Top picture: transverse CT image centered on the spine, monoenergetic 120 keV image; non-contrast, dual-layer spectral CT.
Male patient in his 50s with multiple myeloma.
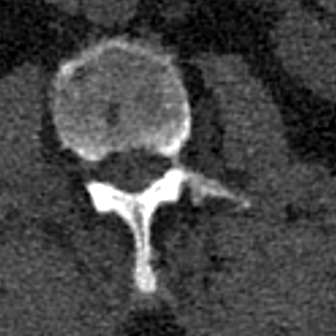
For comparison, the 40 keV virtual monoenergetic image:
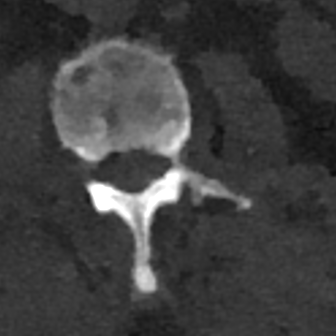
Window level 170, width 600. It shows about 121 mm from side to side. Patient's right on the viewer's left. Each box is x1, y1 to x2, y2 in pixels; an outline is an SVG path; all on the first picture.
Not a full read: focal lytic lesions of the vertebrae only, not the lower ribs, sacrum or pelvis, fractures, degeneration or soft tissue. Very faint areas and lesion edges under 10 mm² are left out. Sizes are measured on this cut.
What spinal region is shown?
Lumbar spine.
This is L2.
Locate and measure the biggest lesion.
Focal osteolytic lesion, 9 by 5 mm, at x1=71 y1=65 x2=92 y2=83.
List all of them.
- Focal osteolytic lesion, 9 by 5 mm, at x1=71 y1=65 x2=92 y2=83.
- Focal osteolytic lesion, 7 by 4 mm, at x1=104 y1=107 x2=116 y2=127.